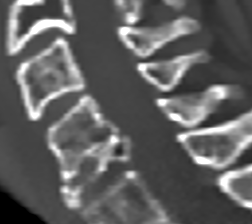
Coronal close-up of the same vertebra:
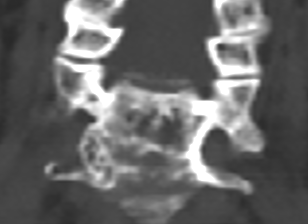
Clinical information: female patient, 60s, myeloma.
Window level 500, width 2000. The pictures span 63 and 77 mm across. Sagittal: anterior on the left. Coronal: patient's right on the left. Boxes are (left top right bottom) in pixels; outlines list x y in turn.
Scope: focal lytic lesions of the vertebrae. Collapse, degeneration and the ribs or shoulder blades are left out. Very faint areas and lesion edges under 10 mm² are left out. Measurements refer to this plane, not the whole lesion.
Two enlarged CT reformats of a vertebra, sagittal then coronal, 40 keV virtual monoenergetic image; unenhanced low-dose dual-energy scan.
Region: cervical and thoracic spine.
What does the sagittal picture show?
- Partly shown focal osteolytic lesion, outline (44 0 59 0 62 16 41 17 25 32 19 33 17 30 25 7 39 5).
- Partly shown focal osteolytic lesion, outline (129 183 141 189 145 206 153 215 142 223 107 223 103 206 107 206 120 221 126 219 127 196 123 190).
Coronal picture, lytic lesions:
0.9 x 0.7 cm focal osteolytic lesion, in 2 parts (size of the first), (155 117 181 148) and (136 110 155 133).